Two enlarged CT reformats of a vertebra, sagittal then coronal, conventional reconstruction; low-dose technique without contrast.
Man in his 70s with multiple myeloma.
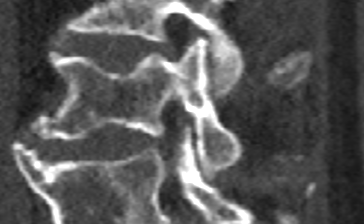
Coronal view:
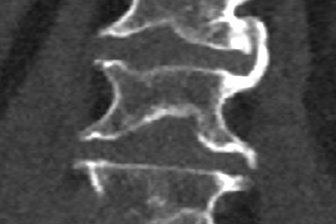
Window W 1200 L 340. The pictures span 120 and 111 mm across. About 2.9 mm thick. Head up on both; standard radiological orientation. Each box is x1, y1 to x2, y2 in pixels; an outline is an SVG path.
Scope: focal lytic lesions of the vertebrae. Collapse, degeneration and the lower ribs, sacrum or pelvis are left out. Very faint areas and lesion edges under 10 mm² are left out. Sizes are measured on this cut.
Lumbar spine.
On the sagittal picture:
Focal osteolytic lesion, 20 x 11 mm, at x1=79 y1=81 x2=136 y2=117; mean about 60 HU. Partly shown focal osteolytic lesion, at x1=61 y1=175 x2=122 y2=223; mean about 60 HU.
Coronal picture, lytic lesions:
Focal osteolytic lesion, 16 x 10 mm, at x1=113 y1=82 x2=156 y2=119; mean about 70 HU. Partly shown focal osteolytic lesion, in 2 parts, x1=101 y1=169 x2=153 y2=223 and x1=172 y1=173 x2=206 y2=207; mean about 60 HU.
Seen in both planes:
Sagittal x1=79 y1=81 x2=136 y2=117 matches coronal x1=113 y1=82 x2=156 y2=119; AP 19 mm, transverse 14 mm, craniocaudal 12 mm.